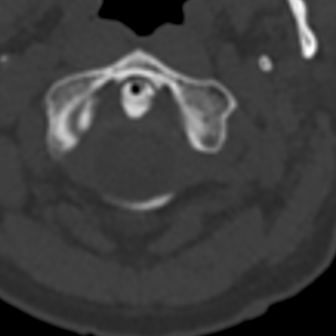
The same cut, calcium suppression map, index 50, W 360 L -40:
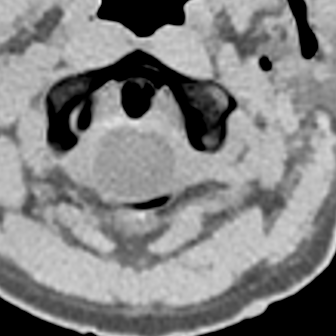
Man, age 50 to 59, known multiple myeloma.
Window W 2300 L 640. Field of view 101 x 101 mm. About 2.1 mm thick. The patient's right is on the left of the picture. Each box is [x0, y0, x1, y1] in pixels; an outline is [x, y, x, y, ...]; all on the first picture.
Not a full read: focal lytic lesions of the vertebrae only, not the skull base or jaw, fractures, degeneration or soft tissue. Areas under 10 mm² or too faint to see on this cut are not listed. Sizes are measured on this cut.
Top picture: axial CT slice, enlarged on the vertebra, conventional reconstruction; unenhanced low-dose dual-energy scan.
Levels in the slice: C1 and C2.
The vertebra's cross-section is at [44, 49, 236, 211].
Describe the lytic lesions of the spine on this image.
No lytic lesion is recorded on this cut.